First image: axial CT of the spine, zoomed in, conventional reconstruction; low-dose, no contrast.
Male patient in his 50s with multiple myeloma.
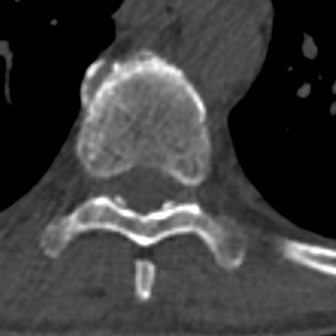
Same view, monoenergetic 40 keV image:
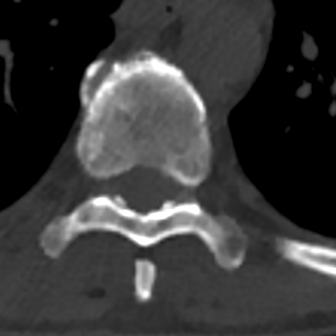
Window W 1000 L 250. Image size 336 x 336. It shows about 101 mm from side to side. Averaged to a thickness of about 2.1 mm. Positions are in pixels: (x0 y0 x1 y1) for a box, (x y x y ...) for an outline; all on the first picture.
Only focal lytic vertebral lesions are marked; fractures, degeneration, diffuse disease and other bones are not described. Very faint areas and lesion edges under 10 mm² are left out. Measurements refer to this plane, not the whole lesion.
Region: thoracic spine.
The vertebra's cross-section is at (41 55 244 267).
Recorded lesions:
No lytic lesion is recorded on this cut.